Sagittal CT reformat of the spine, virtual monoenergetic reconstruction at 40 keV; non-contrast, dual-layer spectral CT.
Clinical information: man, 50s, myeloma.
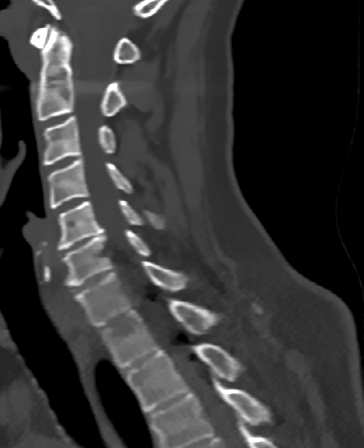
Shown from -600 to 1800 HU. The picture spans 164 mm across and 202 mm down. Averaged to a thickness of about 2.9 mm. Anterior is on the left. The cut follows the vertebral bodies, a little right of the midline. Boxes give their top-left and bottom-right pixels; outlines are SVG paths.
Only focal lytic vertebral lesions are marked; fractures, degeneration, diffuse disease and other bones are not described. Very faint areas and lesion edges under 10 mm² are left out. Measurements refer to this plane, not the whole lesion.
Vertebrae in view: C1 to T4.
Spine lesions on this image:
1.2 x 1.0 cm lytic lesion, at x1=110 y1=314 x2=133 y2=335.
Summary: one lytic lesion.